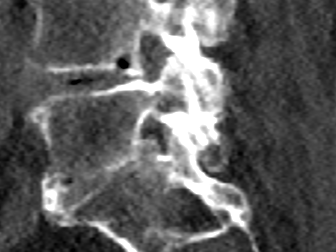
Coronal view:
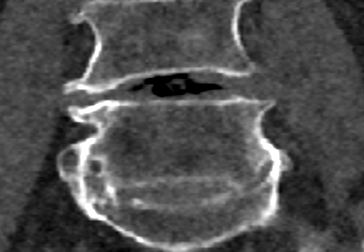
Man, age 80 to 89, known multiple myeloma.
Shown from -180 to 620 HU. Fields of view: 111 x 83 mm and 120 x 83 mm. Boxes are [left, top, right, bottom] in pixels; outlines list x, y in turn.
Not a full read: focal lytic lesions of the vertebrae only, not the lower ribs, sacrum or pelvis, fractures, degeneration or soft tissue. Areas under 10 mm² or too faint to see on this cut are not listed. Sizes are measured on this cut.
Spine CT, one level in sagittal and coronal reformats, standard (polyenergetic) image; low-dose technique without contrast.
Region: lumbar spine.
The pictures are centered on L5. Also in view: L3 and L4.
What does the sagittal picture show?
- Focal lytic lesion, 0.8 x 0.5 cm, at [84, 121, 100, 144].
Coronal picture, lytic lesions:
- Focal lytic lesion, 1.3 x 0.4 cm, at [214, 7, 227, 46].
- Focal lytic lesion, 0.5 x 0.4 cm, at [63, 151, 74, 165].
- Focal lytic lesion, 1.0 x 0.6 cm, at [114, 131, 139, 154].
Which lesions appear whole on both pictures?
Sagittal [84, 121, 100, 144] matches coronal [114, 131, 139, 154]; AP 5 mm, transverse 8 mm, craniocaudal 8 mm.